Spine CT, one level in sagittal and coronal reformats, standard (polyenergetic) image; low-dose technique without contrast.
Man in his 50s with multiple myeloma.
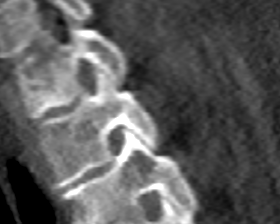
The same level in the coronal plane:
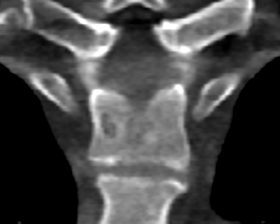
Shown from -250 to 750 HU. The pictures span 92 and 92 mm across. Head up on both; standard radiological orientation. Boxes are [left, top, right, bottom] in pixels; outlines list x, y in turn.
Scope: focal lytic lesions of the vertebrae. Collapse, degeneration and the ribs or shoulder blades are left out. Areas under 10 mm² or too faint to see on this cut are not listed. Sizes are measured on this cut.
Region: cervical and thoracic spine.
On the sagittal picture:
[{"label": "focal lytic lesion", "size": "11 mm", "location": "outline [37, 46, 51, 57, 45, 65, 45, 73, 23, 73, 23, 70, 36, 63, 39, 54, 35, 50]"},
{"label": "focal lytic lesion", "size": "8 mm", "location": "outline [84, 120, 91, 120, 97, 132, 94, 138, 79, 142, 80, 126, 78, 123]"}]
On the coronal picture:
[{"label": "focal lytic lesion", "size": "8 mm", "location": "[101, 113, 115, 136]"}]
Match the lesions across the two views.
Sagittal [78, 120, 97, 142] matches coronal [101, 113, 115, 136]; AP 6 mm, transverse 5 mm, craniocaudal 8 mm.